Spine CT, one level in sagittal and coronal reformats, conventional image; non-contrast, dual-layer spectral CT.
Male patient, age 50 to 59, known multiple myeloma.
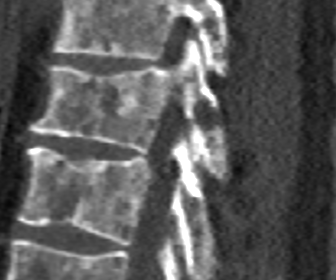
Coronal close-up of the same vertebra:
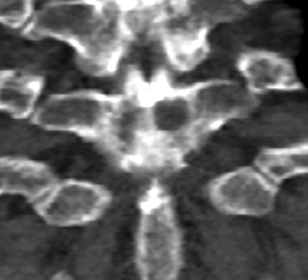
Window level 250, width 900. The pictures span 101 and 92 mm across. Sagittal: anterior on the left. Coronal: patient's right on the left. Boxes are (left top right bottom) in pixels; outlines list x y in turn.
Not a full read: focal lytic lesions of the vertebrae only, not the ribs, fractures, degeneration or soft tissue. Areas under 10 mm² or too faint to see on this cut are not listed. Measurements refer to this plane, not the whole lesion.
Region: thoracic spine.
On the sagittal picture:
- 1.3 x 0.8 cm lytic lesion, in 2 parts (size of the first), outline (90 79 101 85 109 84 117 90 117 105 113 116 108 117 103 112 99 104 100 94 90 90 80 91 80 87) and outline (74 107 88 108 80 123 91 125 94 128 91 133 83 133 78 125 72 130 62 122 64 117 73 114).
- 0.9 x 0.6 cm lytic lesion, at (193 101 218 130).
- 1.3 x 0.6 cm lytic lesion, at (50 183 82 220).
- Partly shown lytic lesion, at (27 261 47 279).
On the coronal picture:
- 1.0 x 0.8 cm lytic lesion, at (157 101 186 129).
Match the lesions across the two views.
Sagittal (193 101 218 130) matches coronal (157 101 186 129); AP 8 mm, transverse 9 mm, craniocaudal 9 mm.